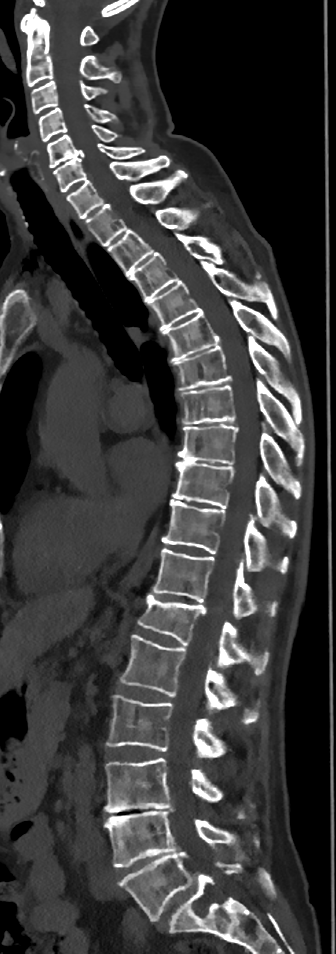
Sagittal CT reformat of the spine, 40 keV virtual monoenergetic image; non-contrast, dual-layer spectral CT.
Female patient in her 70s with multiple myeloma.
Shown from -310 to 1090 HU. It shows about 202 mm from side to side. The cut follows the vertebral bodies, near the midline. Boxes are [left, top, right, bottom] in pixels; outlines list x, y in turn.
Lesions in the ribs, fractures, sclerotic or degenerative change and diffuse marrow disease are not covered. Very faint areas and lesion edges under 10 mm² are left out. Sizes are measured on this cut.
Vertebrae in view: C1 to L5.
Findings:
Focal lytic lesion, 6 mm, at [32, 60, 40, 65]. Focal lytic lesion, 5 mm, at [55, 152, 61, 158]. 5 mm focal lytic lesion, at [114, 220, 121, 226]. Focal lytic lesion, 14 mm, seen as 2 separate areas, of which the first was measured, [117, 247, 131, 268] and [123, 244, 131, 251]. Focal lytic lesion, 11 mm, at [129, 235, 142, 248]. 11 mm focal lytic lesion, at [139, 273, 149, 287]. Focal lytic lesion, 15 mm, at [190, 243, 211, 255]. Focal lytic lesion, 13 mm, at [160, 302, 171, 322]. Focal lytic lesion, 10 mm, at [201, 323, 207, 339]. 9 mm focal lytic lesion, at [198, 364, 203, 378]. Focal lytic lesion, 15 mm, at [210, 353, 223, 376]. 15 mm focal lytic lesion, at [186, 396, 207, 417]. 11 mm focal lytic lesion, at [195, 436, 203, 453]. Focal lytic lesion, 9 mm, seen as 2 separate areas, of which the first was measured, [117, 700, 122, 714] and [134, 709, 138, 724]. Focal lytic lesion, 22 mm, at [147, 765, 161, 801]. Focal lytic lesion, 7 mm, at [149, 822, 156, 832]. 11 mm focal lytic lesion, at [163, 859, 177, 875].
In all, 17 focal lytic lesions on this image. The largest measures 22 mm.